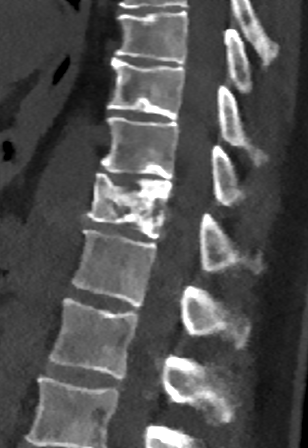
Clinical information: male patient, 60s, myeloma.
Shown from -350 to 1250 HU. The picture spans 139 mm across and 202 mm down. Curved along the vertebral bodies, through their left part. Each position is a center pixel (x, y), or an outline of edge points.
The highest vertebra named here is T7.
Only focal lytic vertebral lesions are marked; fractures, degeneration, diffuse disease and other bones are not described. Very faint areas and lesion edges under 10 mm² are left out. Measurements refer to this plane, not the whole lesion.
Spine CT, sagittal reformat, virtual monoenergetic reconstruction at 40 keV; low-dose technique without contrast.
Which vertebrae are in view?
Levels shown: T7 to L2.
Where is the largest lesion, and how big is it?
Osteolytic lesion, 8 x 6 mm, at center (100, 416).
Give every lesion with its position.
- Osteolytic lesion, 6 x 3 mm, at center (124, 211).
- Osteolytic lesion, 8 x 6 mm, at center (100, 416).